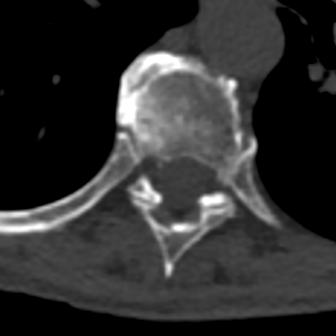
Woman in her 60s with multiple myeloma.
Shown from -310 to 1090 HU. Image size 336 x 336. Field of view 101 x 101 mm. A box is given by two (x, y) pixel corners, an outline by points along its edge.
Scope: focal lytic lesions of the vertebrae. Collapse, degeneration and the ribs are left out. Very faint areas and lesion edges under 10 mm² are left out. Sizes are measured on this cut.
Spine CT, axial close-up, conventional image; non-contrast, dual-layer spectral CT.
The slice lies in the thoracic spine.
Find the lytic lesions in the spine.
No lytic lesion was outlined on this cut.